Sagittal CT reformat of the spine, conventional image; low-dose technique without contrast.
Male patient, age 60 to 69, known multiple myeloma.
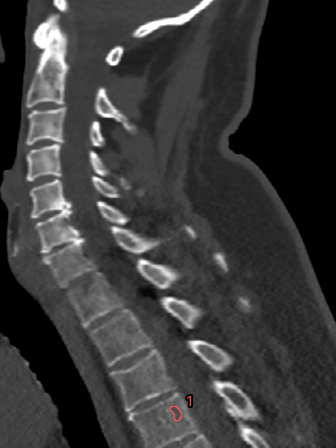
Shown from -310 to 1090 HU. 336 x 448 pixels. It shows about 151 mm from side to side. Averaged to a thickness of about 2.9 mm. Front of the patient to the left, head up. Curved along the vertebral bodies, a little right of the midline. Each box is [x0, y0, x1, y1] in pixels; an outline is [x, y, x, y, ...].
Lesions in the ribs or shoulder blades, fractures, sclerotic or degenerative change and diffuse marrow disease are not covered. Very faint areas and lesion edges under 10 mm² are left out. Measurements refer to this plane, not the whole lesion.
Vertebrae in view: C1 to T5.
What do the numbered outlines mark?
1. Lytic lesion, 6 mm, at [171, 407, 180, 419].